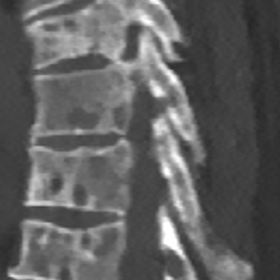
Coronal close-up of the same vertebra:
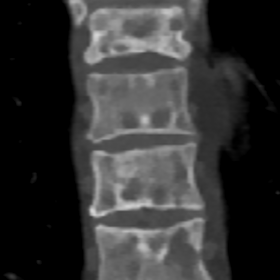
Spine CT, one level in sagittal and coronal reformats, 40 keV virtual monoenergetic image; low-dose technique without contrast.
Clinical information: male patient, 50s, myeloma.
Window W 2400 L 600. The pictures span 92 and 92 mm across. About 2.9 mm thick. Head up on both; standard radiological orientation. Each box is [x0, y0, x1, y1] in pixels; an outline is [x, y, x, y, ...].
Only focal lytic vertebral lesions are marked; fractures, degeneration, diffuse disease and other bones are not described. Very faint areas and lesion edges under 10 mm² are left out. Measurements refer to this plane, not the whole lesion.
Thoracic spine.
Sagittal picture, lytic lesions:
Osteolytic lesion, 11 by 7 mm, at [67, 106, 99, 128].
Osteolytic lesion, 7 by 4 mm, at [114, 108, 125, 127].
Osteolytic lesion, 7 by 3 mm, at [50, 173, 60, 193].
Osteolytic lesion, 7 by 5 mm, at [73, 184, 87, 205].
Osteolytic lesion, 8 by 6 mm, at [88, 157, 107, 178].
Osteolytic lesion, 11 by 5 mm, seen as 3 separate areas, of which the first was measured, [94, 228, 116, 256], [34, 259, 48, 276] and [60, 264, 69, 279].
Osteolytic lesion, 9 by 6 mm, at [162, 252, 181, 278].
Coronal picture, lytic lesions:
- Osteolytic lesion, 10 by 6 mm, at [125, 20, 154, 37].
- Osteolytic lesion, 6 by 4 mm, at [170, 16, 184, 29].
- Osteolytic lesion, 6 by 5 mm, at [121, 114, 136, 128].
- Osteolytic lesion, 8 by 6 mm, at [151, 109, 169, 128].
- Osteolytic lesion, 6 by 4 mm, at [102, 191, 114, 207].
- Osteolytic lesion, 8 by 5 mm, seen as 2 separate areas, of which the first was measured, [122, 179, 142, 199] and [152, 185, 166, 204].
- Osteolytic lesion, 6 by 4 mm, at [175, 162, 187, 181].
- Osteolytic lesion, partly visible, seen as 2 separate areas, [164, 229, 198, 279] and [150, 235, 165, 249].
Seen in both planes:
The lesion at [67, 106, 99, 128] (sagittal) is the one at [151, 109, 169, 128] (coronal): 11 mm front to back, 6 mm side to side, 7 mm tall.